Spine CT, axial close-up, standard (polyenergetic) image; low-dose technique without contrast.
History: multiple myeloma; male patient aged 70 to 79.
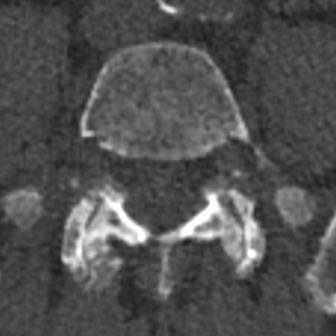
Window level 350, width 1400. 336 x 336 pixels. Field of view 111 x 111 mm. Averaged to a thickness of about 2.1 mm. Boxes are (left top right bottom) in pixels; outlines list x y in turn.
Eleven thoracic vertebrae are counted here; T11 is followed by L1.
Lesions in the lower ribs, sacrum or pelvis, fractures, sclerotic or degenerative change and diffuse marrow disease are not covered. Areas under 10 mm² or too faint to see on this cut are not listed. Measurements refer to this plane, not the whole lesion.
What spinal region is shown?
Lumbar spine.
The vertebra's cross-section is at (79 42 264 295).
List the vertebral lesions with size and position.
8 x 6 mm focal lytic lesion, outline (162 49 172 54 173 60 166 67 151 64 153 55).